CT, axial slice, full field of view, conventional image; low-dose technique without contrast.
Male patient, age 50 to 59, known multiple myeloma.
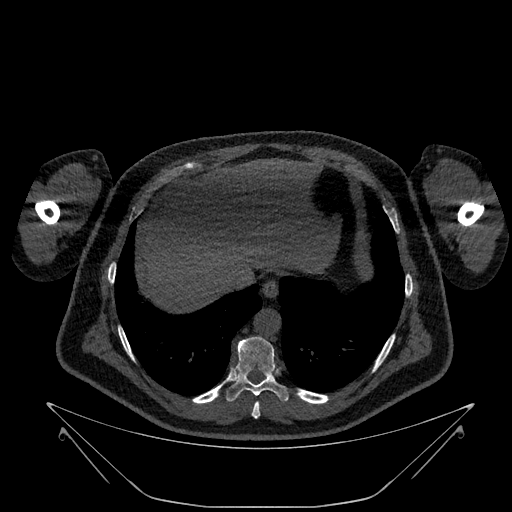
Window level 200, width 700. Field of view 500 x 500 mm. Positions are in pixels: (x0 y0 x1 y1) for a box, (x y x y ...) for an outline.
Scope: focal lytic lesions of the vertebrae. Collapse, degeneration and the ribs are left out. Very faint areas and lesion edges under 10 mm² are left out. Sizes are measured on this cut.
Thoracic spine.
Vertebra: (226 337 288 400).
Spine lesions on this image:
No focal lytic lesion is marked on this image.